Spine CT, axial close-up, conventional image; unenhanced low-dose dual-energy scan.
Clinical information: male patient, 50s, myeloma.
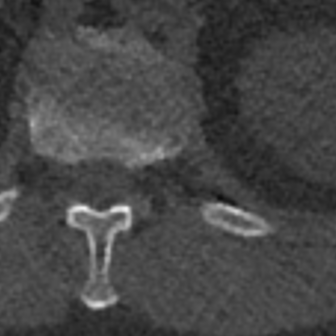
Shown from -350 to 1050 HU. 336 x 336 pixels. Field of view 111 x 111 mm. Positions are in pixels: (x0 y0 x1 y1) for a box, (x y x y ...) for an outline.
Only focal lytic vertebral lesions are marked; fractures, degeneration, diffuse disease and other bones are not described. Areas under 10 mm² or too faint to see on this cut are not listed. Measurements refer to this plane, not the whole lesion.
The slice lies in the thoracic spine.
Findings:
No lytic lesion was outlined on this cut.